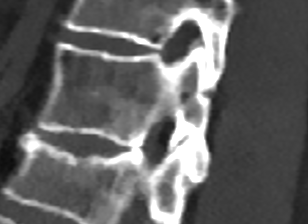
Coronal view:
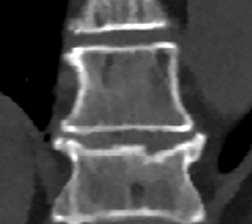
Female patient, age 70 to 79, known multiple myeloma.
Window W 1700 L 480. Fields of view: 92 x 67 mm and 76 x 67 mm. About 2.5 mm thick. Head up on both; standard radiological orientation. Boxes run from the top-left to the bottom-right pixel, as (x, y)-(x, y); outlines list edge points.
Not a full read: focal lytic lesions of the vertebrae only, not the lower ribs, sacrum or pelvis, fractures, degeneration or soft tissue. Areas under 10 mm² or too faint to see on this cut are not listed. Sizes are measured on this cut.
Spine CT, one level in sagittal and coronal reformats, monoenergetic 40 keV image; non-contrast, dual-layer spectral CT.
Region: thoracic spine.
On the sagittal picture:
| Finding | Size | Location |
|---|---|---|
| focal osteolytic lesion | 14 by 8 mm | (63, 52)-(89, 99) |
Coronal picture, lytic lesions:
| Label | Size on this cut | Position |
|---|---|---|
| focal osteolytic lesion | 14 by 6 mm | (149, 51)-(167, 98) |
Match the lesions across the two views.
The lesion at (63, 52)-(89, 99) (sagittal) is the one at (149, 51)-(167, 98) (coronal): 8 mm front to back, 6 mm side to side, 14 mm tall.